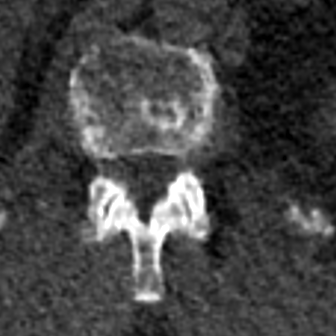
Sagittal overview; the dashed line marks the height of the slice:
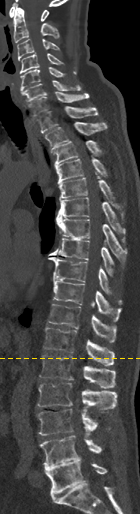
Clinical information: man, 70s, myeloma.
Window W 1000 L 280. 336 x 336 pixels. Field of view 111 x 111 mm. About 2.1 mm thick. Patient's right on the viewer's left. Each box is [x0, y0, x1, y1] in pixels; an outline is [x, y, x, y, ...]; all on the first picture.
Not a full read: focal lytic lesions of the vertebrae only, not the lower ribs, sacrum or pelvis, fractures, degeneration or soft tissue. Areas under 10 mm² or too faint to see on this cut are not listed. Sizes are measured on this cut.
Top picture: spine CT, axial close-up, conventional reconstruction; low-dose, no contrast.
Levels in the slice: T12 and L1.
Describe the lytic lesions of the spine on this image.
11 mm focal lytic lesion, at [100, 49, 131, 74]. Focal lytic lesion, 5 mm, at [174, 60, 188, 70].
In all, two focal lytic lesions on this image. The largest measures 11 mm.